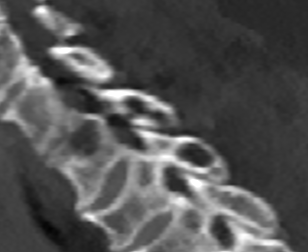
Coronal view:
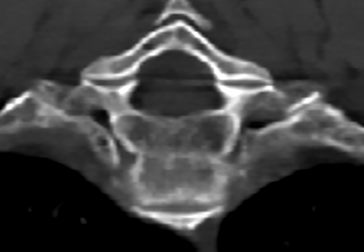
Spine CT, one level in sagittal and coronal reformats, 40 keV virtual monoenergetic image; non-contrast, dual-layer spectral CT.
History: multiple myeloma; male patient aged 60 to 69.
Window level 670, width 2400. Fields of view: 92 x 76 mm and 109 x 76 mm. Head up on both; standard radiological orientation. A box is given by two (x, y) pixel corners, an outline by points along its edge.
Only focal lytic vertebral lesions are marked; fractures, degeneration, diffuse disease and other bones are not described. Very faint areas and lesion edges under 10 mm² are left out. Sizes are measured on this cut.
Cervical and thoracic spine.
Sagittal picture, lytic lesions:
[{"label": "osteolytic lesion", "size": "10 x 8 mm", "location": "(68, 122)-(96, 154)"},
{"label": "osteolytic lesion", "size": "11 x 7 mm", "location": "outline (130, 202) (135, 202) (138, 206) (139, 215) (133, 216) (125, 212) (123, 218) (126, 224) (122, 232) (108, 226) (104, 217) (113, 215) (124, 204)"},
{"label": "osteolytic lesion", "size": "8 x 5 mm", "location": "(182, 144)-(209, 164)"},
{"label": "osteolytic lesion", "size": "5 x 4 mm", "location": "(185, 212)-(197, 228)"}]
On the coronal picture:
[{"label": "osteolytic lesion", "size": "8 x 6 mm", "location": "(130, 118)-(151, 140)"},
{"label": "osteolytic lesion", "size": "10 x 8 mm", "location": "(195, 119)-(223, 151)"},
{"label": "osteolytic lesion", "size": "5 x 3 mm", "location": "(195, 170)-(210, 180)"}]
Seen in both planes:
Sagittal (68, 122)-(96, 154) matches coronal (195, 119)-(223, 151).